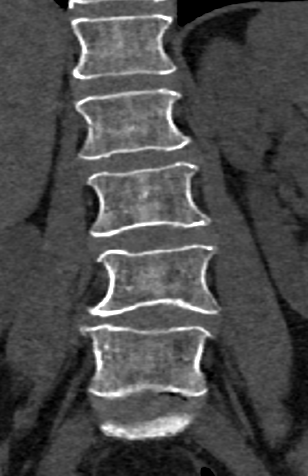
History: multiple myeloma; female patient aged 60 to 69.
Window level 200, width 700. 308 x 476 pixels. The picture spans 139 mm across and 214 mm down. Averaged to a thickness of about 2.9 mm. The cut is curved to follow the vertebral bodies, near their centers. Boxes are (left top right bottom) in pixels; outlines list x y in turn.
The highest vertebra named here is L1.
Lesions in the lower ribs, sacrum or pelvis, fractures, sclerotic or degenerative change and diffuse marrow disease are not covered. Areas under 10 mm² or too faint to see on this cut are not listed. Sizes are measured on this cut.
Coronal CT reformat of the spine, conventional reconstruction; low-dose, no contrast.
Levels shown: L1 to L5.
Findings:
| Finding | Size | Location |
|---|---|---|
| lytic lesion | 13 by 8 mm | (78 23 99 48) |
| lytic lesion | 11 by 7 mm | (162 194 181 218) |
| lytic lesion | 9 by 4 mm | (132 293 150 302) |
| lytic lesion | 7 by 5 mm | (167 270 178 282) |
| lytic lesion | 12 by 8 mm | (173 338 190 362) |